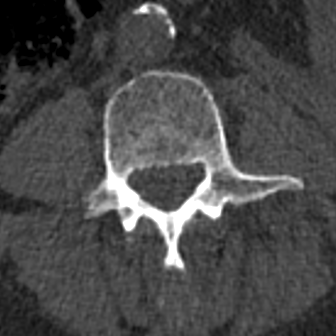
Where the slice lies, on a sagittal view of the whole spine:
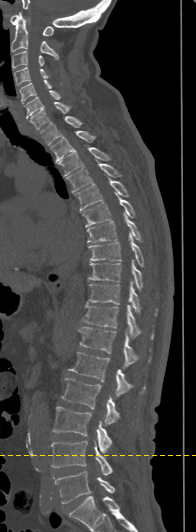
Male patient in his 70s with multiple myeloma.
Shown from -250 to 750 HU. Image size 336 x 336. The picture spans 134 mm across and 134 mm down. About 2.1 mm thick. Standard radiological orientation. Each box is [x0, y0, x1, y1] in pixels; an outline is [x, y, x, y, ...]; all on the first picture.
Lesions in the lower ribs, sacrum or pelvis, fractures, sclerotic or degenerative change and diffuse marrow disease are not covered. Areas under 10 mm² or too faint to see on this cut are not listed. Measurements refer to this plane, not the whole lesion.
Top picture: axial CT slice, enlarged on the vertebra, standard (polyenergetic) image; non-contrast, dual-layer spectral CT.
This is L4.
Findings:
No lytic lesion was outlined on this cut.